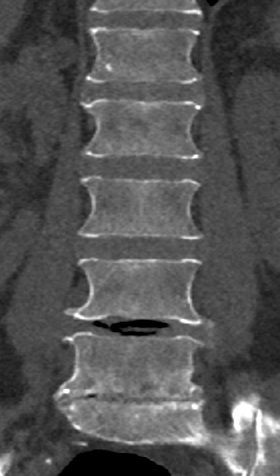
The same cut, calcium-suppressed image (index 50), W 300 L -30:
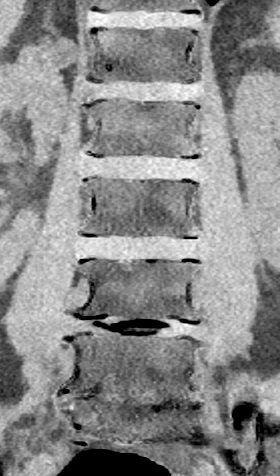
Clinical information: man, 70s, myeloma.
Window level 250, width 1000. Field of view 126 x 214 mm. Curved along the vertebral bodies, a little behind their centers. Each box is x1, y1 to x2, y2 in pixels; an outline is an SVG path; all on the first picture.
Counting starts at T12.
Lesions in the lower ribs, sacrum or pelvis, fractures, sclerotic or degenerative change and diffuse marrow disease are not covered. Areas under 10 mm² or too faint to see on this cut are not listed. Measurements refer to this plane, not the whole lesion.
Top picture: coronal CT reformat of the spine, conventional reconstruction; unenhanced low-dose dual-energy scan.
The image shows T12 to L5.
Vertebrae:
T12: x1=92 y1=0 x2=201 y2=14
L1: x1=87 y1=28 x2=199 y2=83
L2: x1=83 y1=99 x2=200 y2=158
L3: x1=78 y1=176 x2=201 y2=239
L4: x1=66 y1=258 x2=210 y2=323
L5: x1=58 y1=332 x2=203 y2=397
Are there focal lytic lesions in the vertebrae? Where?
No lytic lesion was outlined on this cut.